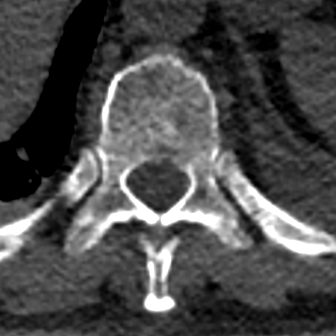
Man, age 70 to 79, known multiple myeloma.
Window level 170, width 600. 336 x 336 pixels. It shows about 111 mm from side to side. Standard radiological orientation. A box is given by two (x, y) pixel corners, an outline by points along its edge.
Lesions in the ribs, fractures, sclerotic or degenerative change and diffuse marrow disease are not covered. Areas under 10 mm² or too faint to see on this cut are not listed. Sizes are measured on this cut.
Transverse CT image centered on the spine, conventional reconstruction; low-dose technique without contrast.
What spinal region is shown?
Thoracic spine.
The vertebra's cross-section is at (64, 54)-(250, 253).
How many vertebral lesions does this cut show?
Three lytic lesions.
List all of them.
- Lytic lesion, 7 mm, at (142, 67)-(161, 83).
- Lytic lesion, 5 mm, at (159, 144)-(172, 154).
- Lytic lesion, 5 mm, at (174, 113)-(186, 127).